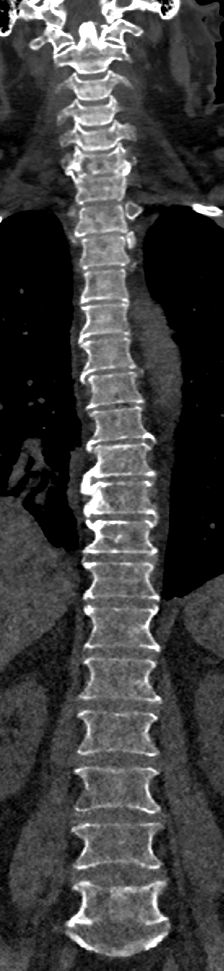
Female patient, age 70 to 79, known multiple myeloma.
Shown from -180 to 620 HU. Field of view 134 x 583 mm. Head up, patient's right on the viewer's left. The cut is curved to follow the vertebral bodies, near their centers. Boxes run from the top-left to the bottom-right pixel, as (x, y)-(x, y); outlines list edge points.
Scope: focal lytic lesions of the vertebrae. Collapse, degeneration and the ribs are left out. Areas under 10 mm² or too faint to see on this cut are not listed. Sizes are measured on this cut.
Coronal reconstruction of a spine CT, conventional reconstruction; unenhanced low-dose dual-energy scan.
Vertebrae in view: C1 to L5.
Findings:
| Finding | Size | Location |
|---|---|---|
| lytic lesion | 9 mm | (81, 158)-(90, 172) |
| lytic lesion | 8 mm | (90, 276)-(95, 287) |
| lytic lesion | 6 mm | (92, 345)-(98, 354) |
| lytic lesion | 14 mm, mean about 100 HU | (105, 484)-(120, 506) |
| lytic lesion | 12 mm | (104, 538)-(122, 549) |
| lytic lesion | 12 mm, mean about 60 HU | (130, 530)-(142, 549) |
| lytic lesion | 12 mm, mean about 50 HU | (78, 790)-(92, 809) |
| lytic lesion | 11 mm, mean about 40 HU | (96, 892)-(110, 907) |
| lytic lesion | 6 mm | (130, 895)-(139, 901) |